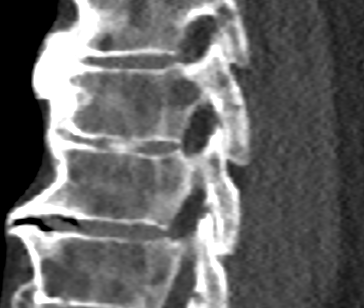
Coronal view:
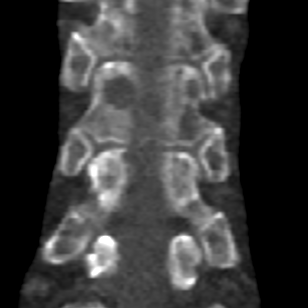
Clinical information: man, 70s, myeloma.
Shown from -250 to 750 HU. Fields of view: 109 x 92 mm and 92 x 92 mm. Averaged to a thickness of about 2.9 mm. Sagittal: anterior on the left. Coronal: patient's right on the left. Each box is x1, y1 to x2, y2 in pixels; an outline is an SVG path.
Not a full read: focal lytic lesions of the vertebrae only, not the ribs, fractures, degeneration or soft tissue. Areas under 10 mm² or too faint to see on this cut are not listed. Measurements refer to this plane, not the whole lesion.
Sagittal and coronal CT close-ups of one vertebra, standard (polyenergetic) image; non-contrast, dual-layer spectral CT.
Region: thoracic spine.
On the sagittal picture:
4 by 4 mm focal osteolytic lesion, at x1=99 y1=37 x2=111 y2=50. Focal osteolytic lesion, partly visible, outline M129 0H147V7L144 10L148 17L146 26L136 28L129 25Z. 11 by 5 mm focal osteolytic lesion, outline M143 81L147 82L146 91L150 96V103L144 115L140 116L135 110V101L140 96L138 89Z. 9 by 8 mm focal osteolytic lesion, outline M176 79L192 83L196 90V97L184 107L173 106L170 103L171 85Z. Focal osteolytic lesion, 4 by 3 mm, at x1=70 y1=168 x2=81 y2=180. 17 by 13 mm focal osteolytic lesion, outline M68 245L76 250V267L88 276V286L78 296L71 294L68 286L57 295L49 296L47 274L41 264L47 260L61 263L64 259V248Z.
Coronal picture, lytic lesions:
Focal osteolytic lesion, 8 by 4 mm, at x1=186 y1=30 x2=204 y2=53. 10 by 8 mm focal osteolytic lesion, outline M115 78L127 79L132 87V96L121 109L109 103L104 95L105 86Z. Focal osteolytic lesion, 10 by 6 mm, outline M187 106L194 109L197 132L193 139H183L179 136V115Z. Focal osteolytic lesion, 5 by 3 mm, at x1=187 y1=82 x2=197 y2=97.
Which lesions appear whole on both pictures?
The lesion at x1=170 y1=79 x2=196 y2=107 (sagittal) is the one at x1=104 y1=78 x2=132 y2=109 (coronal): 8 mm front to back, 8 mm side to side, 9 mm tall.